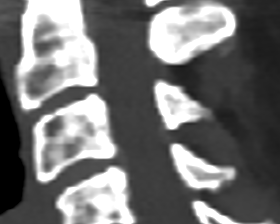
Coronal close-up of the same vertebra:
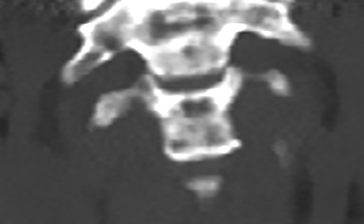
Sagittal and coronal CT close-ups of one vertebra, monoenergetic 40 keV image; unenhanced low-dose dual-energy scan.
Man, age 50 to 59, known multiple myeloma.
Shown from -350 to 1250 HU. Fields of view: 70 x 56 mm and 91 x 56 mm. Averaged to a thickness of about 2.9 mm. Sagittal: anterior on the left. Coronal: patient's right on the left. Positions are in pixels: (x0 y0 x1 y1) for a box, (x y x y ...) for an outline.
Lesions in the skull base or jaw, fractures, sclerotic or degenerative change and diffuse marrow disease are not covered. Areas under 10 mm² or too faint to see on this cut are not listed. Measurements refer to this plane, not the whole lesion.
The pictures show the cervical spine.
Centered on C3. Also in view: C2, C4 and C5.
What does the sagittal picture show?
| Finding | Size | Location |
|---|---|---|
| osteolytic lesion | 5 x 3 mm | (33 42 53 54) |
| osteolytic lesion | 6 x 3 mm | (47 115 62 136) |
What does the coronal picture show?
| Finding | Size | Location |
|---|---|---|
| osteolytic lesion | 9 x 6 mm | (150 12 185 37) |
| osteolytic lesion | 7 x 5 mm | (181 99 210 117) |
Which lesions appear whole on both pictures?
Sagittal (33 42 53 54) matches coronal (150 12 185 37); AP 5 mm, transverse 9 mm, craniocaudal 6 mm.
The lesion at (47 115 62 136) (sagittal) is the one at (181 99 210 117) (coronal): 4 mm front to back, 7 mm side to side, 5 mm tall.